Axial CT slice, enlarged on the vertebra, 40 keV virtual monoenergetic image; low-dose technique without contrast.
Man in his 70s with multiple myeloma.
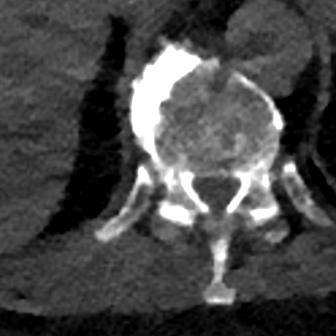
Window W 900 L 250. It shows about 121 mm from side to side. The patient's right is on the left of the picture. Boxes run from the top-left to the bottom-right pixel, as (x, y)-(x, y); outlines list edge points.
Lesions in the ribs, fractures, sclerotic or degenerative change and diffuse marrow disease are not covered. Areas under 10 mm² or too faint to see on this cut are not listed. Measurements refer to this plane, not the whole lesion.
Region: thoracic spine.
Levels in the slice: T10 and T11.
T11 lies at (130, 47)-(281, 239).
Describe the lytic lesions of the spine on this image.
0.9 x 0.6 cm focal osteolytic lesion, seen as 2 separate areas, of which the first was measured, outline (220, 69) (224, 70) (227, 82) (222, 91) (215, 92) (209, 89) (209, 83) (214, 80) (214, 73) and (236, 88)-(251, 99).
Summary: one focal osteolytic lesion.